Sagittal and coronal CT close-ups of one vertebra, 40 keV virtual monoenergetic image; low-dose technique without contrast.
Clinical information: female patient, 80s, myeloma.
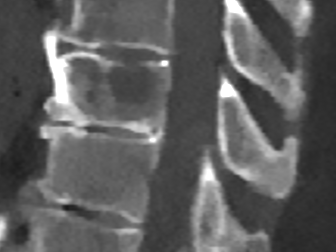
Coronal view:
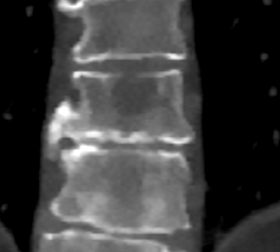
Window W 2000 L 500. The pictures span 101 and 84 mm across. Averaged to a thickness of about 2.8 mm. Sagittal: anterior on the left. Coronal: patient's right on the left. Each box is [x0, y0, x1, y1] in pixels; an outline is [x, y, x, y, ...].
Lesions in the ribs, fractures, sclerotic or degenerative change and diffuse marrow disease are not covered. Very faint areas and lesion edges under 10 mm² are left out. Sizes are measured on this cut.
Region: thoracic spine.
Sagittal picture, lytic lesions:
10 by 6 mm lytic lesion, outline [75, 59, 97, 63, 102, 78, 96, 85, 91, 83, 89, 69, 86, 66, 72, 65].
15 by 12 mm lytic lesion, at [106, 67, 155, 106].
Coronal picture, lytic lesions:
- 18 by 12 mm lytic lesion, at [111, 76, 169, 119].
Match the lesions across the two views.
The lesion at [106, 67, 155, 106] (sagittal) is the one at [111, 76, 169, 119] (coronal): 15 mm front to back, 18 mm side to side, 13 mm tall.